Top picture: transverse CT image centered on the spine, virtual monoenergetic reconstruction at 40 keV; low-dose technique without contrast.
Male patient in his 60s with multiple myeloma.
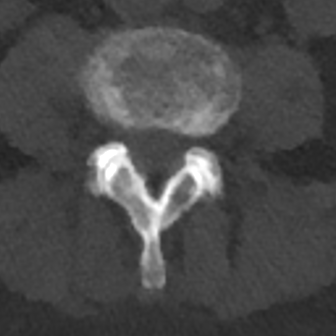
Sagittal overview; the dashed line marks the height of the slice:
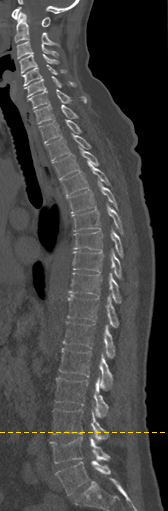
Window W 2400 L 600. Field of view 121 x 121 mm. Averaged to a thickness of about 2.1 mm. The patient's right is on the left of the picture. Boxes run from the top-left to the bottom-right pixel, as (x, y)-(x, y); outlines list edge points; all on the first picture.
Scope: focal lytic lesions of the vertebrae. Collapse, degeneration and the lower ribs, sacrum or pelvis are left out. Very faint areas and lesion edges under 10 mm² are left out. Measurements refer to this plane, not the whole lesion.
The slice cuts parts of L3 and L4.
Findings:
No lytic lesion is recorded on this cut.